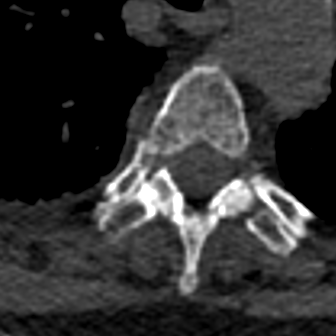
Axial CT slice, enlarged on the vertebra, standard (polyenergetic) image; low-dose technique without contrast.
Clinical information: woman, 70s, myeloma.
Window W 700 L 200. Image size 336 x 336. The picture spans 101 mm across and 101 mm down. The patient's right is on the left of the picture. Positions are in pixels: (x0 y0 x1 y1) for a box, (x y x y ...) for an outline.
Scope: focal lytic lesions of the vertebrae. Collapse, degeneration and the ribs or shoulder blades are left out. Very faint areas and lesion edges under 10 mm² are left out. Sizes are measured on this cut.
The slice lies in the thoracic spine.
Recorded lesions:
9 x 4 mm lytic lesion, at (209 83 231 108).
Total: one lytic lesion.